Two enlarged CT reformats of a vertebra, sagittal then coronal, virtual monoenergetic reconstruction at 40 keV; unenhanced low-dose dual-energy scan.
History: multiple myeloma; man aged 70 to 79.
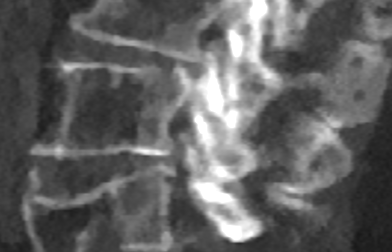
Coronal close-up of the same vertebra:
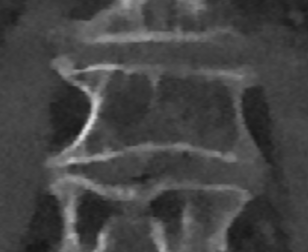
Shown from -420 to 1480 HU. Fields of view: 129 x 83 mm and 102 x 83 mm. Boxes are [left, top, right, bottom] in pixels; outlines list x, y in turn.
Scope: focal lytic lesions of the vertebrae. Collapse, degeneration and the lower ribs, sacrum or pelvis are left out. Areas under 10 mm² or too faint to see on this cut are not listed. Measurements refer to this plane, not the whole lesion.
The pictures show the lumbar spine.
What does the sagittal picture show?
- Focal osteolytic lesion, partly visible, at [124, 0, 200, 34].
- Focal osteolytic lesion, 28 x 22 mm, outline [100, 68, 109, 73, 113, 88, 120, 85, 124, 77, 142, 87, 137, 97, 143, 104, 137, 114, 137, 134, 133, 139, 119, 138, 115, 128, 96, 139, 85, 129, 80, 134, 83, 139, 80, 142, 70, 130, 76, 117, 76, 101, 96, 86, 94, 80, 85, 80, 84, 76].
- Focal osteolytic lesion, partly visible, outline [100, 199, 110, 207, 110, 214, 103, 214, 97, 210, 92, 212, 89, 221, 75, 234, 75, 251, 46, 251, 43, 248, 35, 223, 39, 215, 64, 208, 82, 208, 87, 204, 95, 204].
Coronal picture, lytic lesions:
- Focal osteolytic lesion, 6 x 2 mm, at [168, 6, 176, 25].
- Focal osteolytic lesion, 26 x 17 mm, outline [116, 70, 122, 72, 124, 80, 131, 75, 145, 77, 152, 92, 149, 112, 139, 126, 149, 133, 146, 139, 134, 145, 125, 145, 116, 140, 114, 128, 108, 126, 100, 116, 106, 102, 106, 85].
- Focal osteolytic lesion, 13 x 5 mm, at [213, 88, 229, 127].
- Focal osteolytic lesion, 20 x 14 mm, seen as 2 separate areas, of which the first was measured, outline [86, 190, 92, 191, 104, 200, 119, 201, 122, 212, 121, 214, 115, 213, 107, 219, 96, 233, 96, 242, 91, 249, 87, 249, 84, 244, 80, 243, 79, 234, 74, 226, 79, 219, 76, 208, 80, 197] and [145, 190, 183, 235].
- Focal osteolytic lesion, 10 x 6 mm, at [192, 195, 211, 225].
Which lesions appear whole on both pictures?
Sagittal [70, 68, 143, 142] matches coronal [100, 70, 152, 145]; AP 24 mm, transverse 17 mm, craniocaudal 25 mm.